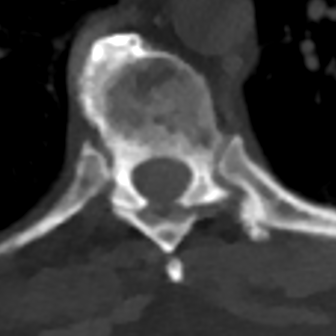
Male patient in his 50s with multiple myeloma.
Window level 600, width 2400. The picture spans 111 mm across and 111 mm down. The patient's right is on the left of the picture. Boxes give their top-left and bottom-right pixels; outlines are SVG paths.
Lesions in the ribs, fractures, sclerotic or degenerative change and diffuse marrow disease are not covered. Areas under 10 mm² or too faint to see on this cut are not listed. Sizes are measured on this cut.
Axial CT of the spine, zoomed in, 40 keV virtual monoenergetic image; non-contrast, dual-layer spectral CT.
Region: thoracic spine.
Spine lesions on this image:
- 14 x 8 mm focal lytic lesion, at x1=136 y1=59 x2=174 y2=95.
- 6 x 4 mm focal lytic lesion, at x1=198 y1=130 x2=209 y2=145.